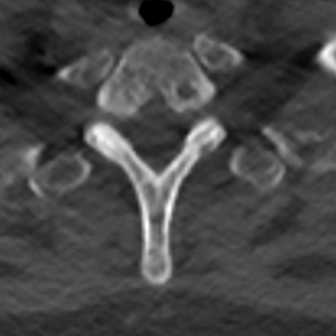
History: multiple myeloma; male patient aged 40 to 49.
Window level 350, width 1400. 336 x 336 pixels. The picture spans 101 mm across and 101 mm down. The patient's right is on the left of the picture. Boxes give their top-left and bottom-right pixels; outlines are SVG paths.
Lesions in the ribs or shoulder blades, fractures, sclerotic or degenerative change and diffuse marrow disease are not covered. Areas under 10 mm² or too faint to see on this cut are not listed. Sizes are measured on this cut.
Transverse CT image centered on the spine, standard (polyenergetic) image; low-dose, no contrast.
The slice lies in the thoracic spine.
Findings:
- 5 x 5 mm focal lytic lesion, at x1=178 y1=81 x2=193 y2=98.